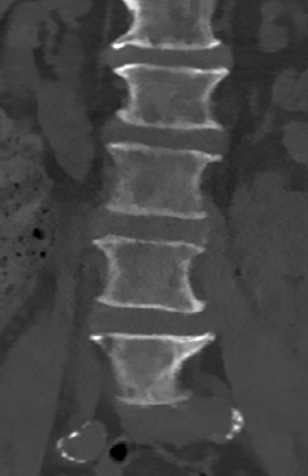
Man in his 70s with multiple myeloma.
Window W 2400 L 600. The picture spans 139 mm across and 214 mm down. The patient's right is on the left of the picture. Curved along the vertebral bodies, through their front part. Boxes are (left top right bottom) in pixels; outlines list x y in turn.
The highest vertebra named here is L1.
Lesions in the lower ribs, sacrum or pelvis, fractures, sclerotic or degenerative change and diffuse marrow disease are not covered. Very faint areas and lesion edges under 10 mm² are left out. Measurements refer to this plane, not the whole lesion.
Coronal CT reformat of the spine, monoenergetic 40 keV image; low-dose, no contrast.
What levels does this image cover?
Levels shown: L1 to L5.
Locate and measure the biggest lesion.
Osteolytic lesion, 18 x 13 mm, seen as 2 separate areas, of which the first was measured, (169 8 200 43) and (190 0 198 12).
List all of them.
- Osteolytic lesion, 18 x 13 mm, seen as 2 separate areas, of which the first was measured, (169 8 200 43) and (190 0 198 12).
- Osteolytic lesion, 6 x 4 mm, at (144 111 157 120).